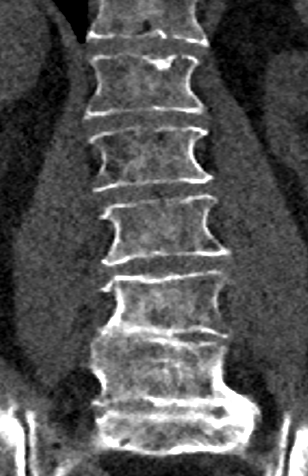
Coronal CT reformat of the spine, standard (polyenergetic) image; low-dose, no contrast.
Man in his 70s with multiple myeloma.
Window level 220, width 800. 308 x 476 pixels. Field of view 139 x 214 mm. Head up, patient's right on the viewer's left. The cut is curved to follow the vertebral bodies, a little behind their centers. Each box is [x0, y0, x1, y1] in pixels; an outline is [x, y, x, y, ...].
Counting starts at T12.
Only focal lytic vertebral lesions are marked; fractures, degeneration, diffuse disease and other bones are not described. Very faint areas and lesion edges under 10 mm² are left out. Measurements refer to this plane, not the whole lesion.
Vertebrae in view: T12 to L5.
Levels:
T12: [87, 0, 207, 44]; L1: [84, 53, 202, 118]; L2: [90, 126, 211, 190]; L3: [102, 196, 228, 265]; L4: [99, 271, 226, 336]; L5: [91, 336, 250, 412]
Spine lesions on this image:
- Osteolytic lesion, 1.2 x 0.8 cm, seen as 2 separate areas, of which the first was measured, outline [111, 152, 124, 153, 128, 157, 116, 160, 120, 174, 118, 178, 113, 178, 106, 170, 106, 164, 111, 157] and [102, 134, 119, 146].
- Osteolytic lesion, 0.4 x 0.3 cm, at [157, 133, 164, 140].
- Osteolytic lesion, 0.8 x 0.4 cm, at [203, 240, 218, 249].
- Osteolytic lesion, 0.9 x 0.7 cm, at [148, 308, 165, 324].